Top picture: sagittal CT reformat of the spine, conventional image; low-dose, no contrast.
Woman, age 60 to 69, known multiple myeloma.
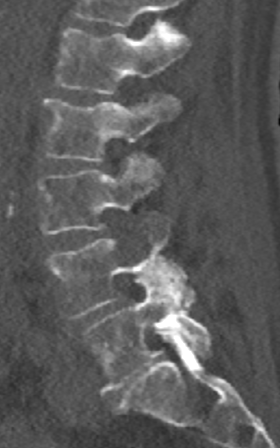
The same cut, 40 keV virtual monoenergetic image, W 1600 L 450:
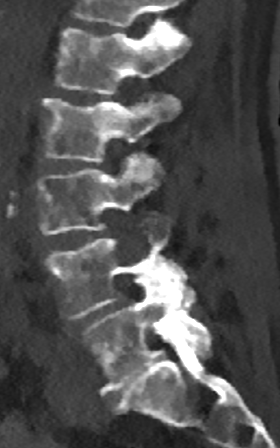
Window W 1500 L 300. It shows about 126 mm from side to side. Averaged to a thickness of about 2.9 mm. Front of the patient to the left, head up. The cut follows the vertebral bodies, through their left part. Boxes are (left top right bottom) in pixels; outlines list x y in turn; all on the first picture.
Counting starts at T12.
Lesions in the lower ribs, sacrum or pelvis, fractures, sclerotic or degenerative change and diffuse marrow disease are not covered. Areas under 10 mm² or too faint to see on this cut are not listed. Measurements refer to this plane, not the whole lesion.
Levels shown: T12 to L5.
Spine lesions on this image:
- Focal osteolytic lesion, 8 by 5 mm, at (55 135 65 153).
- Focal osteolytic lesion, 30 by 18 mm, outline (47 179 64 179 69 192 77 188 77 179 84 179 89 186 87 193 91 198 88 201 91 203 89 208 93 215 94 224 89 225 82 216 73 211 64 212 60 202 53 204 51 196 44 186).
- Focal osteolytic lesion, 14 by 10 mm, outline (92 259 95 259 98 262 105 261 112 263 109 264 108 271 97 274 93 280 90 281 91 273 88 270 81 269 81 263 90 262).